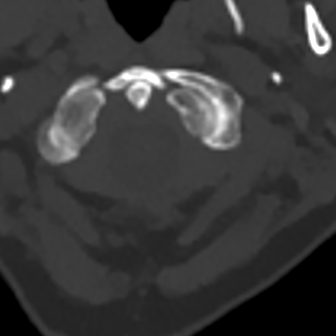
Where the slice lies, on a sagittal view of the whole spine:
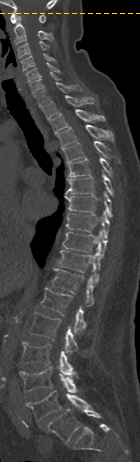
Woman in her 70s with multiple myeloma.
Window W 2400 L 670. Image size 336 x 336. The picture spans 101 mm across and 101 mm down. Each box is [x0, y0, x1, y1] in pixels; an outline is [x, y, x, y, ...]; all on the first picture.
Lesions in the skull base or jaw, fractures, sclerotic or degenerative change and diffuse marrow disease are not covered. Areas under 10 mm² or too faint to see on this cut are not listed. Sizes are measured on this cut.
Top picture: transverse CT image centered on the spine, monoenergetic 40 keV image; low-dose, no contrast.
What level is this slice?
The slice cuts parts of C1 and C2.
Vertebra: [38, 66, 240, 162].
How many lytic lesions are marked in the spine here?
No lytic lesion is recorded on this cut.